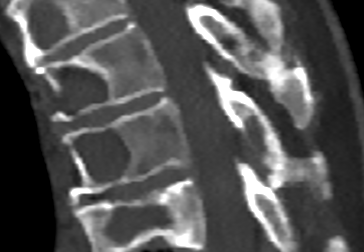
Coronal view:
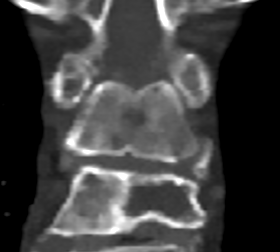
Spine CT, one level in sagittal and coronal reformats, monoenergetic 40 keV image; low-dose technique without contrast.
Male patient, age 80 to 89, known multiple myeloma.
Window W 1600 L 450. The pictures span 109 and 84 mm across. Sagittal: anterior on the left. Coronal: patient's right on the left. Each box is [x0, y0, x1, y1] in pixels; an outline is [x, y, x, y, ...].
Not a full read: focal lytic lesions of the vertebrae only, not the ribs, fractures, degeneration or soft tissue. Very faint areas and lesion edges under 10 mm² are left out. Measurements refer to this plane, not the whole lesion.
Region: thoracic spine.
Centered on T8. Also in view: T6, T7, T9 and T10.
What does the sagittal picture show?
- Osteolytic lesion, partly visible, at [30, 0, 68, 48].
- Osteolytic lesion, 17 by 14 mm, at [56, 66, 107, 114].
- Osteolytic lesion, 8 by 4 mm, at [128, 38, 146, 63].
- Osteolytic lesion, 18 by 14 mm, at [73, 128, 130, 183].
- Osteolytic lesion, 8 by 6 mm, at [154, 114, 178, 136].
- Osteolytic lesion, 21 by 11 mm, at [105, 204, 172, 243].
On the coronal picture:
- Osteolytic lesion, 8 by 6 mm, at [122, 107, 145, 125].
- Osteolytic lesion, 20 by 11 mm, at [125, 182, 189, 217].
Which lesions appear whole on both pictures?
The lesion at [154, 114, 178, 136] (sagittal) is the one at [122, 107, 145, 125] (coronal): 7 mm front to back, 7 mm side to side, 7 mm tall.
The lesion at [105, 204, 172, 243] (sagittal) is the one at [125, 182, 189, 217] (coronal): 20 mm front to back, 19 mm side to side, 12 mm tall.